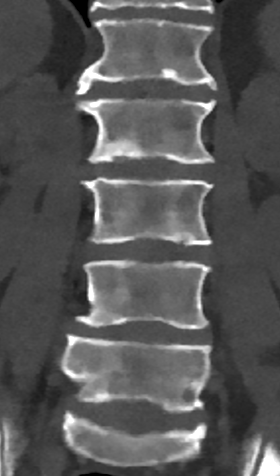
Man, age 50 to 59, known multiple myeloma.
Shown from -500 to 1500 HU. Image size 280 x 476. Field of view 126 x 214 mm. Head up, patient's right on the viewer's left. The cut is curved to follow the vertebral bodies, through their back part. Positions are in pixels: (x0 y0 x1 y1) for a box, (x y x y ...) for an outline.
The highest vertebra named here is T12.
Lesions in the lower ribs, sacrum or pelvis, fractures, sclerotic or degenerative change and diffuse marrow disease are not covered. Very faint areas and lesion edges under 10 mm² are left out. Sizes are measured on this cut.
Coronal CT reformat of the spine, 40 keV virtual monoenergetic image; unenhanced low-dose dual-energy scan.
The image shows T12 to L5.
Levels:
T12: (91 0 213 12)
L1: (77 20 216 93)
L2: (77 99 214 163)
L3: (83 178 212 243)
L4: (76 261 209 329)
L5: (60 335 210 410)
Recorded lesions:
5 x 4 mm focal lytic lesion, at (183 391 192 401).
Summary: one focal lytic lesion.